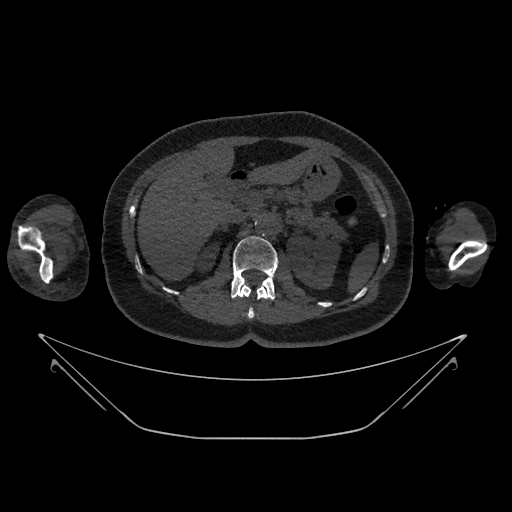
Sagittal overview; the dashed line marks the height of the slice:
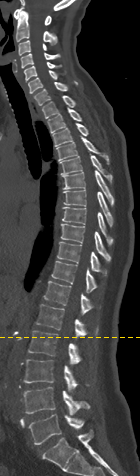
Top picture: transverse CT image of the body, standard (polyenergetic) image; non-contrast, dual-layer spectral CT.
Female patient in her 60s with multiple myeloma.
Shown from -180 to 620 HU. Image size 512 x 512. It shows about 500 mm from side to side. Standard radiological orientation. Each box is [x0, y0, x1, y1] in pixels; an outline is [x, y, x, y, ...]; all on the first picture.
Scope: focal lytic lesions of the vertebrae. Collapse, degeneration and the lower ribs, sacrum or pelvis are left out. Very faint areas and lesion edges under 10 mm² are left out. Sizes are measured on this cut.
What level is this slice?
The slice cuts parts of L1 and L2.
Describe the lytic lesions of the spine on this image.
No lytic lesion is recorded on this cut.